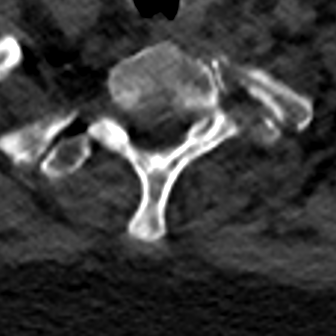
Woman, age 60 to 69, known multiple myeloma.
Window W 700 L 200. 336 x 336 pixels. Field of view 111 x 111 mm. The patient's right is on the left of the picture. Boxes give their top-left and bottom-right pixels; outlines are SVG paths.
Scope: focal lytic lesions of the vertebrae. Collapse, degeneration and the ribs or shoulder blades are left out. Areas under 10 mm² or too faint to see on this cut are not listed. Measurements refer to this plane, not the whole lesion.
Axial CT slice, enlarged on the vertebra, standard (polyenergetic) image; low-dose, no contrast.
Thoracic spine.
Levels in the slice: T1 and T2.
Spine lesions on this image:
Focal osteolytic lesion, 13 x 7 mm, outline M183 60L205 74L208 80V89L205 92L192 79L183 83L177 77Z.
Total: one focal osteolytic lesion.